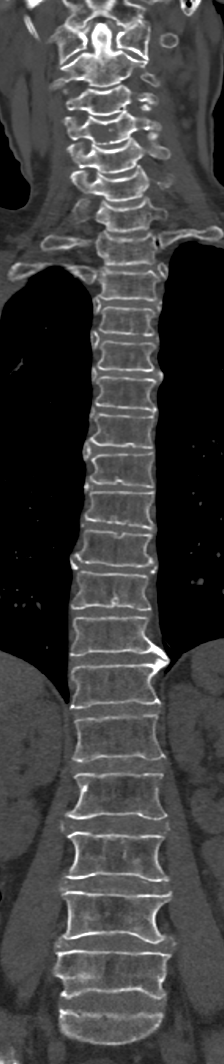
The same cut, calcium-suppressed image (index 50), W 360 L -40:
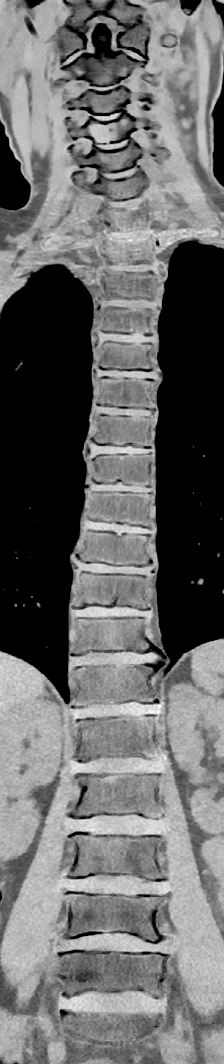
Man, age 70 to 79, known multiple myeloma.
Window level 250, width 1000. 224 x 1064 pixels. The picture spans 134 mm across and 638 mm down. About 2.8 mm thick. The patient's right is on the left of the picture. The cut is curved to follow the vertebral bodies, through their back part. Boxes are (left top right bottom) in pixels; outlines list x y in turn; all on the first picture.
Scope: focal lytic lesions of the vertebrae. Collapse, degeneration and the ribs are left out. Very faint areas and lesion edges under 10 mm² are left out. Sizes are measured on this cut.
Top picture: spine CT, coronal reformat, conventional image; low-dose technique without contrast.
Levels shown: C1 to L5.
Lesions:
| Label | Size on this cut | Position |
|---|---|---|
| focal lytic lesion | 10 by 8 mm | (92 97 106 110) |
| focal lytic lesion | 17 by 11 mm | (89 124 116 141) |
| focal lytic lesion | 14 by 8 mm | (102 154 124 167) |
| focal lytic lesion | 11 by 7 mm | (111 184 127 195) |
| focal lytic lesion | 9 by 8 mm | (117 214 130 226) |
| focal lytic lesion | 9 by 5 mm | (121 789 134 797) |
| focal lytic lesion | 16 by 8 mm | (107 840 120 864) |